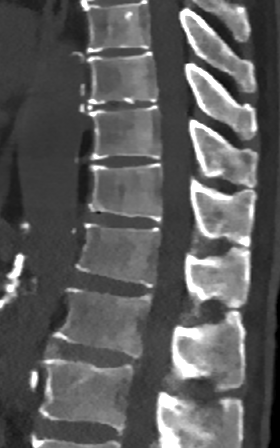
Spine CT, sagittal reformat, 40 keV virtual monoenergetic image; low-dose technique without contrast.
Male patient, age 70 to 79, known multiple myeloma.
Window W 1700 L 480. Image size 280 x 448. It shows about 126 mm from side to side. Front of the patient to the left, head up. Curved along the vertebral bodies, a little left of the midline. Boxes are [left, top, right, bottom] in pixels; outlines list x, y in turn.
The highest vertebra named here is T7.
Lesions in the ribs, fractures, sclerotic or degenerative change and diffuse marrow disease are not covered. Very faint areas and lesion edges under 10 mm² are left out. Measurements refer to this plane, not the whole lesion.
The image shows T7 to L3.
Recorded lesions:
6 mm focal osteolytic lesion, at [95, 20, 107, 30].
7 mm focal osteolytic lesion, at [117, 183, 125, 197].